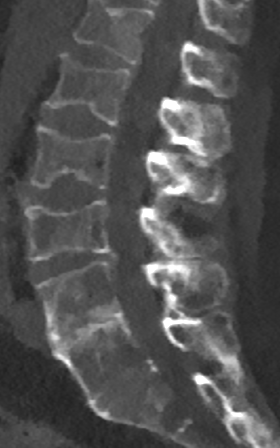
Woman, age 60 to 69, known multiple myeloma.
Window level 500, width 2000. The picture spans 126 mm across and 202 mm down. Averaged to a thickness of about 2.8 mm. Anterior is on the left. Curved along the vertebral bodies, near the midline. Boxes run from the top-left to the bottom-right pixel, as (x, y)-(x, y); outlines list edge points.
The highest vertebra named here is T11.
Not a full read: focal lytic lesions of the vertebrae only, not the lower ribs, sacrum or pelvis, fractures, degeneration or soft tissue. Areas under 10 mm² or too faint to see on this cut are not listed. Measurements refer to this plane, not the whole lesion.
Sagittal CT reformat of the spine, 40 keV virtual monoenergetic image; non-contrast, dual-layer spectral CT.
Vertebrae in view: T11 to L5.
Vertebrae:
T11: (149, 0)-(248, 43)
T12: (75, 0)-(236, 97)
L1: (46, 54)-(229, 156)
L2: (31, 127)-(223, 201)
L3: (26, 200)-(214, 260)
L4: (37, 261)-(229, 346)
L5: (54, 310)-(234, 393)
Recorded lesions:
16 by 9 mm osteolytic lesion, at (35, 215)-(56, 249). Osteolytic lesion, 10 by 4 mm, at (92, 221)-(101, 241). Osteolytic lesion, 21 by 16 mm, seen as 2 separate areas, of which the first was measured, (80, 267)-(115, 310) and (60, 297)-(71, 311). 12 by 7 mm osteolytic lesion, at (119, 344)-(143, 364). 6 by 3 mm osteolytic lesion, at (214, 316)-(225, 323).
Summary: five osteolytic lesions. Largest: 21 by 16 mm.